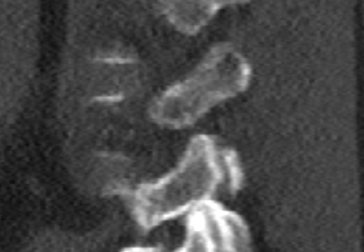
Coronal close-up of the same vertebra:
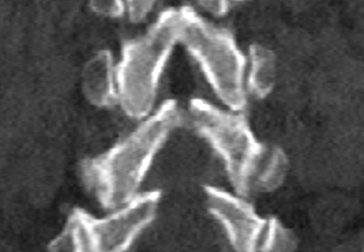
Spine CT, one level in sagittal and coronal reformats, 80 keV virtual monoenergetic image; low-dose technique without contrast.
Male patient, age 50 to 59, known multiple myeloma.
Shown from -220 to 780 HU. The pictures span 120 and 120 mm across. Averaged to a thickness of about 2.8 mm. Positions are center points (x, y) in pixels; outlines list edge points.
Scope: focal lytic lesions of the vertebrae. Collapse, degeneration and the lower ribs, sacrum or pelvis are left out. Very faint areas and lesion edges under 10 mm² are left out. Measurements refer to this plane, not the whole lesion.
Lumbar spine.
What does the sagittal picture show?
Lytic lesion, 8 x 6 mm, at center (226, 63).
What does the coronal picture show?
- Lytic lesion, 8 x 6 mm, at center (95, 71).
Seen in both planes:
Sagittal center (226, 63) matches coronal center (95, 71); AP 6 mm, transverse 7 mm, craniocaudal 7 mm.